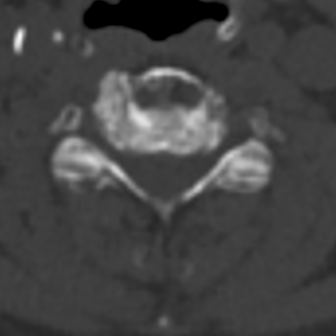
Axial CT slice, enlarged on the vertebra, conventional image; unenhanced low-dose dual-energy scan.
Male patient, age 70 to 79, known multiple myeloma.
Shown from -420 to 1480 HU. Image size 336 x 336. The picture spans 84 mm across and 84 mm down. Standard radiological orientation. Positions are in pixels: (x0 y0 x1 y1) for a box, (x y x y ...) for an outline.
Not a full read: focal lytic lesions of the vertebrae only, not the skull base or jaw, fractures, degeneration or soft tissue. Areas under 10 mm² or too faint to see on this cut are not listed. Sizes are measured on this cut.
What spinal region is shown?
Region: cervical spine.
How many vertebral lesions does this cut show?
Two focal osteolytic lesions.
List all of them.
- 6 by 4 mm focal osteolytic lesion, outline (140 88 153 92 157 101 151 106 140 105 135 98).
- 8 by 6 mm focal osteolytic lesion, outline (176 80 192 84 200 92 196 105 189 106 169 99).